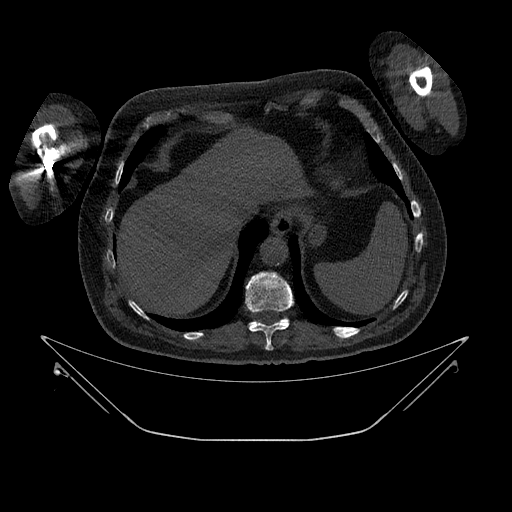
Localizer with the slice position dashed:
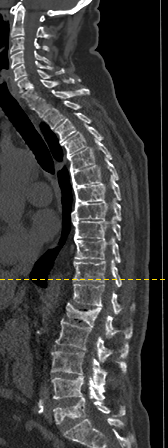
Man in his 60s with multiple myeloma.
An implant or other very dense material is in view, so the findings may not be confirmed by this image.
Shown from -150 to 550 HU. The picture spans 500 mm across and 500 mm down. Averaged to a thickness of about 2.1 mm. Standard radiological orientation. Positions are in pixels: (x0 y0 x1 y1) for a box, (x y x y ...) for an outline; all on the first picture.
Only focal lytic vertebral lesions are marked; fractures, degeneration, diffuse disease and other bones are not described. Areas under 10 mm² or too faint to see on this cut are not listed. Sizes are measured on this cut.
First image: CT, axial slice, full field of view, virtual monoenergetic reconstruction at 80 keV; non-contrast, dual-layer spectral CT.
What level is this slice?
The slice cuts parts of T11 and T12.
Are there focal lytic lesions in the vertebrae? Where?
No focal lytic lesion is marked on this image.